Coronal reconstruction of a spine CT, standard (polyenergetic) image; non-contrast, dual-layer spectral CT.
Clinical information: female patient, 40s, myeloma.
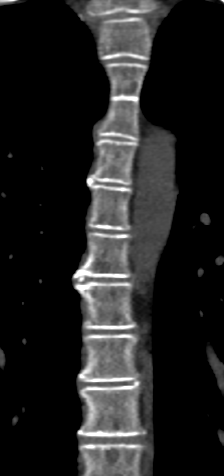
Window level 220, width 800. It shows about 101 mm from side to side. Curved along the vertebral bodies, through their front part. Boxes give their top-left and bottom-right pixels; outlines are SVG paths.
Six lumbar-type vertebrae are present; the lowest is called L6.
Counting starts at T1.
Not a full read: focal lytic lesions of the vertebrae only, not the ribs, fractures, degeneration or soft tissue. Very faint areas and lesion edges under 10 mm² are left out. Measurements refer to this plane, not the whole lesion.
Vertebrae in view: T1 to T11.
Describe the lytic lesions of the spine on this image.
0.6 x 0.3 cm osteolytic lesion, at x1=128 y1=83 x2=136 y2=93. Osteolytic lesion, 0.7 x 0.5 cm, at x1=95 y1=259 x2=107 y2=271. Osteolytic lesion, 0.8 x 0.6 cm, at x1=106 y1=450 x2=118 y2=465.
Summary: three osteolytic lesions.